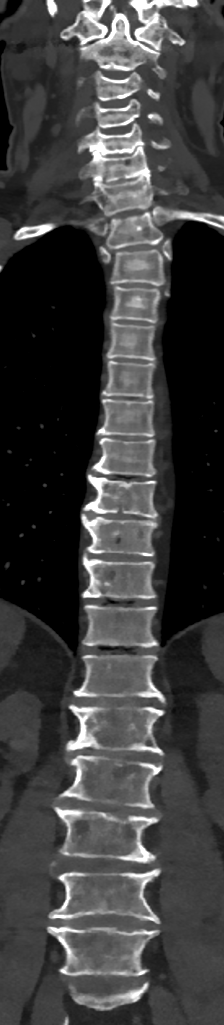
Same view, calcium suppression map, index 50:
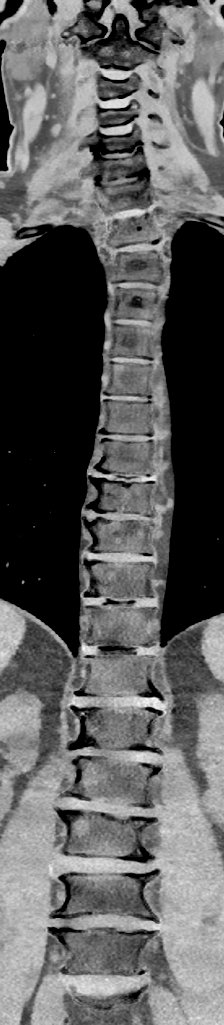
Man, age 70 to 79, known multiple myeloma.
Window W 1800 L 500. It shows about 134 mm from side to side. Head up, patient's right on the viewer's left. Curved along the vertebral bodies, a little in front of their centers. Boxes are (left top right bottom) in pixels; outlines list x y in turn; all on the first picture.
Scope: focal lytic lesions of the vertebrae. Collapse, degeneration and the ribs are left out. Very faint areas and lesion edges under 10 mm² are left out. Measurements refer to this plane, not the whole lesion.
Top picture: coronal CT reformat of the spine, virtual monoenergetic reconstruction at 40 keV; low-dose technique without contrast.
Vertebrae in view: C1 to L5.
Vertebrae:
C1: (60 11 183 49); C2: (80 13 165 77); C3: (78 71 159 101); C4: (77 99 161 127); C5: (78 124 168 153); C6: (79 147 163 182); C7: (87 174 180 215); T1: (106 212 162 248); T2: (111 250 164 284); T3: (111 287 159 322); T4: (106 324 154 359); T5: (103 362 155 397); T6: (98 399 154 436); T7: (93 438 155 476); T8: (83 475 157 517); T9: (82 516 156 555); T10: (83 557 155 598); T11: (83 605 157 646); T12: (74 654 164 702); L1: (66 706 163 753); L2: (61 756 160 807); L3: (56 808 157 861); L4: (49 869 159 922); L5: (47 927 158 975)
Recorded lesions:
[{"label": "lytic lesion", "size": "0.5 x 0.3 cm", "location": "(124 160 131 164)"},
{"label": "lytic lesion", "size": "0.7 x 0.4 cm", "location": "(99 195 106 206)"},
{"label": "lytic lesion", "size": "0.7 x 0.4 cm", "location": "(143 227 149 237)"},
{"label": "lytic lesion", "size": "0.4 x 0.3 cm", "location": "(137 531 142 537)"},
{"label": "lytic lesion", "size": "0.7 x 0.5 cm", "location": "(106 571 115 580)"},
{"label": "lytic lesion", "size": "0.5 x 0.3 cm", "location": "(145 740 152 745)"},
{"label": "lytic lesion", "size": "0.9 x 0.5 cm", "location": "(113 768 126 778)"},
{"label": "lytic lesion", "size": "1.1 x 0.9 cm", "location": "(74 820 89 835)"},
{"label": "lytic lesion", "size": "0.8 x 0.6 cm", "location": "(125 824 134 836)"}]